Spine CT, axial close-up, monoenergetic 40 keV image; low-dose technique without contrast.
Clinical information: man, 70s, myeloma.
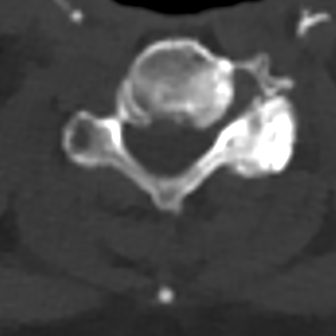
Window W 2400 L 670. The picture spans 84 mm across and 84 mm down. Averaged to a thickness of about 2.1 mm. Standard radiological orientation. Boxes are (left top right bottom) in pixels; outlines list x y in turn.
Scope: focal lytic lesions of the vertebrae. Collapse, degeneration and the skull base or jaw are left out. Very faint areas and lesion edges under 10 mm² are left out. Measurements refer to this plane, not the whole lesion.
Cervical spine.
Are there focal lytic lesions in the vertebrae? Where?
[{"label": "osteolytic lesion", "size": "5 x 4 mm", "location": "(74 128 88 146)"}]